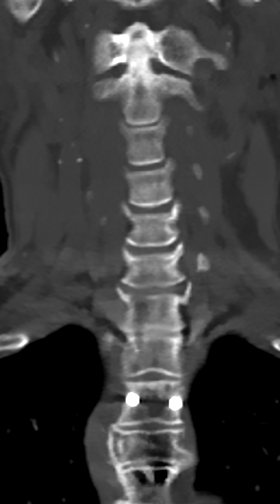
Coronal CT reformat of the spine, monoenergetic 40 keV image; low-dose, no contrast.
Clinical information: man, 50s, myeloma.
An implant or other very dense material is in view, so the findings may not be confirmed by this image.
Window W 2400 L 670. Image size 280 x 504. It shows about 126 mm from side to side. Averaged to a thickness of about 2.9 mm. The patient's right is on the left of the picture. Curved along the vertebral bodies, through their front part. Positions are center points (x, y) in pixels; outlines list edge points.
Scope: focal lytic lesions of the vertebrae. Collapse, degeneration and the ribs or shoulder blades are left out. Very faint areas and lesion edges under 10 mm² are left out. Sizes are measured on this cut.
The image shows C1 to T4.
Lesions:
0.6 x 0.5 cm osteolytic lesion, at center (141, 307). 0.5 x 0.4 cm osteolytic lesion, at center (135, 367). 1.2 x 1.0 cm osteolytic lesion, at center (158, 445).
Summary: three osteolytic lesions. The largest measures 1.2 x 1.0 cm.